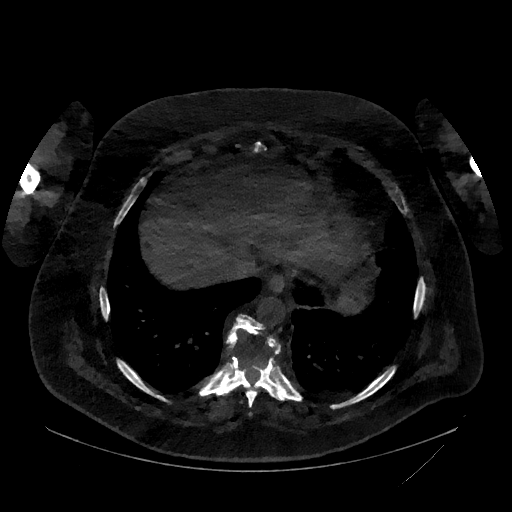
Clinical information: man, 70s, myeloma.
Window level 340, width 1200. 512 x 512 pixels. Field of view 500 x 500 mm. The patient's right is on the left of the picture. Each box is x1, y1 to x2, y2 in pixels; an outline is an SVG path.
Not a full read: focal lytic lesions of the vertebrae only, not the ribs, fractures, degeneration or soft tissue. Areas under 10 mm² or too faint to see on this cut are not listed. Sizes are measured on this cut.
Axial CT slice of the trunk, virtual monoenergetic reconstruction at 40 keV; unenhanced low-dose dual-energy scan.
Region: thoracic spine.
The slice cuts parts of T9, T10 and T11.
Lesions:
| Label | Size on this cut | Position |
|---|---|---|
| focal lytic lesion | 50 by 42 mm | outline M240 328L249 334L261 336L264 335L260 330L269 329L271 331L264 344L273 347L274 352L269 357L264 368L252 364L242 370L239 369L238 358L233 355L232 350L238 339L236 331Z |